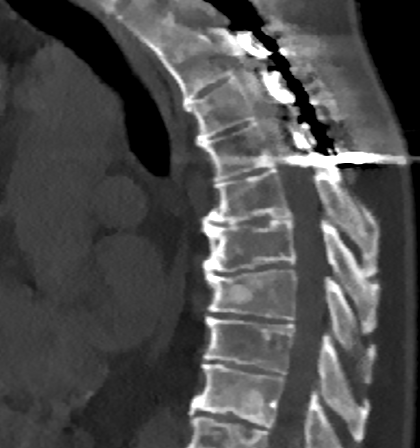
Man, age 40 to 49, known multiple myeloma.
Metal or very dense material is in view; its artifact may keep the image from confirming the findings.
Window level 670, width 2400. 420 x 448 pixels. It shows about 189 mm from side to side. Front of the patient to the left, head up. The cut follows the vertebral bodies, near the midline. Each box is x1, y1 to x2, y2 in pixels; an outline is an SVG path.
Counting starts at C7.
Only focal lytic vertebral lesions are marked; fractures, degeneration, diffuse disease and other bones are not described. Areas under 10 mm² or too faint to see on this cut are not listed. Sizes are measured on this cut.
Spine CT, sagittal reformat, virtual monoenergetic reconstruction at 40 keV; low-dose technique without contrast.
Levels shown: C7 to T11.
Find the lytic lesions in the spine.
Osteolytic lesion, partly shown, at x1=200 y1=435 x2=224 y2=447.
In all, one osteolytic lesion on this image.